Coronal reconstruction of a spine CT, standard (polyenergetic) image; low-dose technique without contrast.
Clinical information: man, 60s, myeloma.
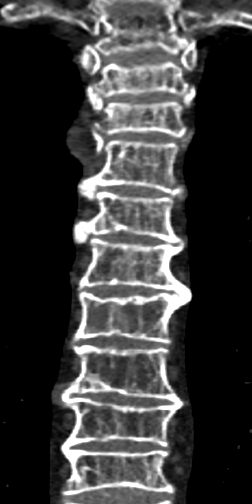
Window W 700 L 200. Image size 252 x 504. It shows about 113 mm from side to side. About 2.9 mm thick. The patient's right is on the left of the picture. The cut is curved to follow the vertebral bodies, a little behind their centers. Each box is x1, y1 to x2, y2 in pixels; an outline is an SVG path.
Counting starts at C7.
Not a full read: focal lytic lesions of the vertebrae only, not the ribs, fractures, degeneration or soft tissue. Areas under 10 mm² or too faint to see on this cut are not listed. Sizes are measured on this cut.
Levels shown: C7 to T10.
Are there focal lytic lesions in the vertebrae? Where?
8 by 4 mm focal lytic lesion, at x1=130 y1=16 x2=146 y2=26.
4 by 3 mm focal lytic lesion, at x1=166 y1=77 x2=172 y2=86.
7 by 3 mm focal lytic lesion, in 2 parts (size of the first), x1=125 y1=110 x2=131 y2=124 and x1=143 y1=112 x2=152 y2=119.
9 by 5 mm focal lytic lesion, at x1=166 y1=110 x2=178 y2=129.
6 by 4 mm focal lytic lesion, at x1=112 y1=146 x2=120 y2=159.
4 by 3 mm focal lytic lesion, at x1=133 y1=170 x2=139 y2=178.
7 by 3 mm focal lytic lesion, at x1=159 y1=153 x2=165 y2=167.
10 by 4 mm focal lytic lesion, in 2 parts (size of the first), x1=138 y1=204 x2=148 y2=224 and x1=153 y1=219 x2=161 y2=230.
13 by 6 mm focal lytic lesion, at x1=99 y1=250 x2=120 y2=272; mean about 20 HU.
6 by 4 mm focal lytic lesion, at x1=135 y1=266 x2=144 y2=279.
20 by 13 mm focal lytic lesion, in 2 parts (size of the first), x1=122 y1=301 x2=162 y2=331 and x1=86 y1=302 x2=109 y2=330; mean about 40 HU.
32 by 16 mm focal lytic lesion, outline M89 354H107L110 357L126 356L132 366L136 356L142 354L146 357L144 366L152 364L155 373L154 375L147 374L149 380L145 388H140L135 381L127 380L120 387L113 386L102 377L88 371Z; mean about 20 HU.
18 by 11 mm focal lytic lesion, in 2 parts (size of the first), x1=125 y1=412 x2=161 y2=435 and x1=84 y1=407 x2=115 y2=435; mean about 20 HU.
12 by 6 mm focal lytic lesion, in 2 parts (size of the first), x1=127 y1=458 x2=143 y2=479 and x1=85 y1=471 x2=96 y2=484.